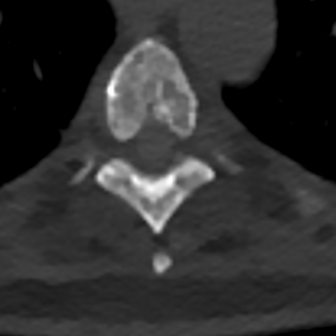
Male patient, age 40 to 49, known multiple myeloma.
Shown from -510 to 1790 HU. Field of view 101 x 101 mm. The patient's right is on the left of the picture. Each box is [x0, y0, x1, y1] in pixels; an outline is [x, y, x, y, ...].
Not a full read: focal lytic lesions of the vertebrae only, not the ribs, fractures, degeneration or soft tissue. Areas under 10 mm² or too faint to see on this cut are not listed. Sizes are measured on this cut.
Transverse CT image centered on the spine, 40 keV virtual monoenergetic image; non-contrast, dual-layer spectral CT.
Region: thoracic spine.
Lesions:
16 mm osteolytic lesion, outline [165, 80, 170, 80, 175, 88, 188, 98, 186, 128, 173, 123, 176, 102, 174, 99, 163, 97].
Summary: one osteolytic lesion.